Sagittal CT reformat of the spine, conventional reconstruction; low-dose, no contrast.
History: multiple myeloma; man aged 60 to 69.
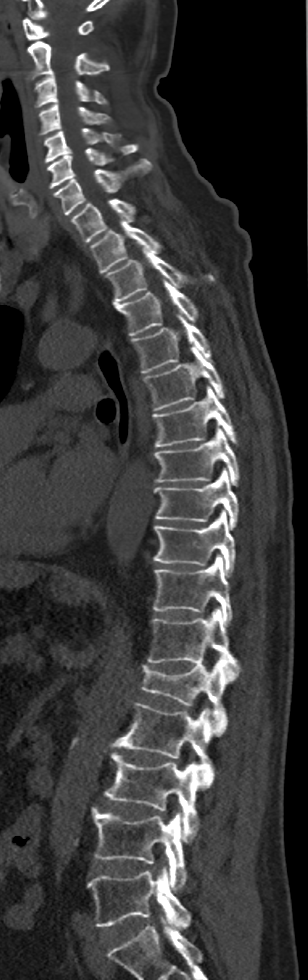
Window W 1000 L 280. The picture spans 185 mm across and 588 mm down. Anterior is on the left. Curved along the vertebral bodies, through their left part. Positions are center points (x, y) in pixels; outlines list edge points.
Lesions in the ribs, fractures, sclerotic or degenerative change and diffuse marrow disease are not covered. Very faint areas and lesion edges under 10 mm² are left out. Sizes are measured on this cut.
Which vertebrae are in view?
Vertebrae in view: C1 to L5.
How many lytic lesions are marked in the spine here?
Three osteolytic lesions.
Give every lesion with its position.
0.6 x 0.4 cm osteolytic lesion, at center (81, 219).
1.4 x 1.0 cm osteolytic lesion, at center (171, 729); about 0 HU inside.
1.1 x 0.6 cm osteolytic lesion, at center (134, 833); about -30 HU inside.